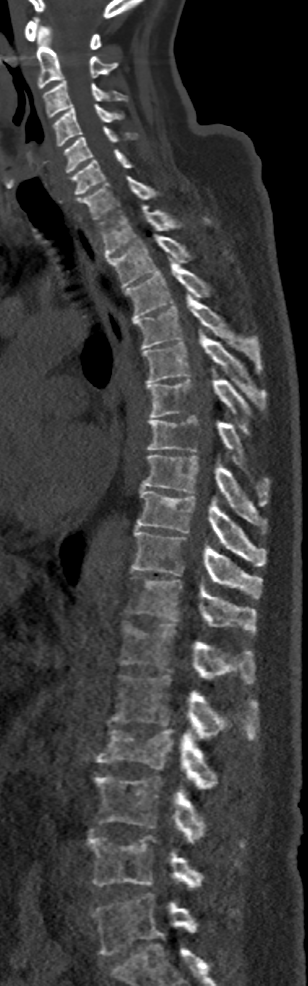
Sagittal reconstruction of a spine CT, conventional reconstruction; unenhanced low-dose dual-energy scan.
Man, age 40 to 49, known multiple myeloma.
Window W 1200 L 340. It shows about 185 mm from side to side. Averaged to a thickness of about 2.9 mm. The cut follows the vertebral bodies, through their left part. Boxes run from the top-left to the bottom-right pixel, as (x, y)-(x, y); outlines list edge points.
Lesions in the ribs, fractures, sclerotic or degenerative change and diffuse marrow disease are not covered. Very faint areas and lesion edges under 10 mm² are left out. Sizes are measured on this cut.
Levels shown: C1 to L5.
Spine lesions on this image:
Focal osteolytic lesion, 7 x 4 mm, at (42, 56)-(49, 66).
Focal osteolytic lesion, 6 x 3 mm, at (44, 71)-(49, 80).
Focal osteolytic lesion, 7 x 5 mm, at (123, 261)-(133, 269).
Focal osteolytic lesion, 5 x 4 mm, at (154, 324)-(160, 331).
Focal osteolytic lesion, 8 x 6 mm, at (165, 353)-(174, 365).
Focal osteolytic lesion, 17 x 9 mm, seen as 2 separate areas, of which the first was measured, (179, 388)-(195, 411) and (164, 390)-(174, 408); about 60 HU inside.
Focal osteolytic lesion, 18 x 13 mm, at (173, 425)-(197, 447); about 70 HU inside.
Focal osteolytic lesion, 6 x 3 mm, at (182, 465)-(187, 473).
Focal osteolytic lesion, 10 x 7 mm, at (160, 557)-(174, 569); about 80 HU inside.
Focal osteolytic lesion, 12 x 5 mm, at (178, 541)-(187, 559).
Focal osteolytic lesion, 11 x 9 mm, at (130, 579)-(144, 593); about 60 HU inside.
Focal osteolytic lesion, 6 x 4 mm, at (130, 601)-(137, 609).
Focal osteolytic lesion, 20 x 16 mm, outline (127, 785) (132, 785) (136, 787) (134, 790) (134, 795) (136, 797) (128, 800) (131, 802) (128, 808) (129, 812) (122, 815) (117, 810) (114, 809) (114, 803) (112, 799) (108, 797) (107, 794) (112, 792) (116, 792) (117, 794) (123, 794) (123, 790) (127, 787); about 70 HU inside.
Focal osteolytic lesion, 12 x 8 mm, seen as 2 separate areas, of which the first was measured, (124, 858)-(137, 877) and (106, 863)-(117, 875); about 10 HU inside.
Focal osteolytic lesion, 9 x 4 mm, at (146, 840)-(156, 852).
Focal osteolytic lesion, 11 x 7 mm, at (102, 910)-(117, 924); about 60 HU inside.
Focal osteolytic lesion, 19 x 8 mm, at (138, 900)-(150, 931); about 60 HU inside.